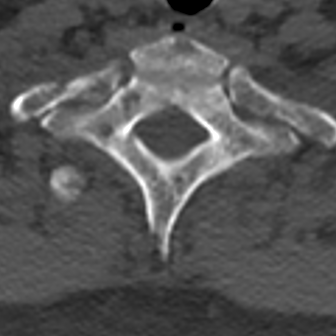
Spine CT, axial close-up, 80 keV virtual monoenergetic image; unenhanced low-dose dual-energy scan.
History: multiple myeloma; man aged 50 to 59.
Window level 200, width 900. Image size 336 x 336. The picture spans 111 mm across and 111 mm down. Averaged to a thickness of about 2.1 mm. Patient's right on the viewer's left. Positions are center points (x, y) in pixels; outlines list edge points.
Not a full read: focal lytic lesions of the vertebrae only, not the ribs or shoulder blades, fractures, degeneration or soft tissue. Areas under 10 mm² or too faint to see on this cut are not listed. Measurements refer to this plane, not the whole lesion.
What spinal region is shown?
The slice lies in the cervical and thoracic spine.
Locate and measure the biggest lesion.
0.7 x 0.5 cm focal lytic lesion, at center (131, 100).
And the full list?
- 0.4 x 0.3 cm focal lytic lesion, at center (106, 129).
- 0.7 x 0.5 cm focal lytic lesion, at center (131, 100).